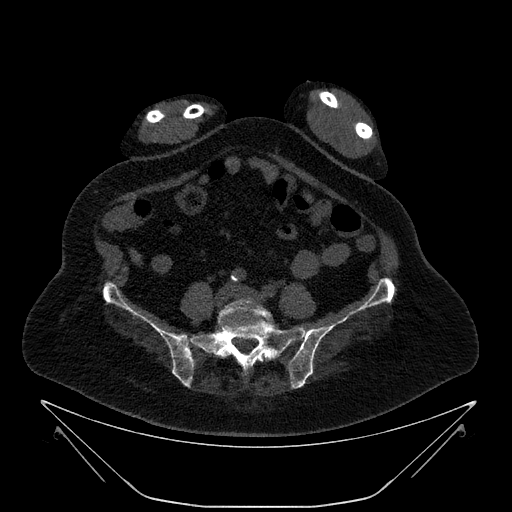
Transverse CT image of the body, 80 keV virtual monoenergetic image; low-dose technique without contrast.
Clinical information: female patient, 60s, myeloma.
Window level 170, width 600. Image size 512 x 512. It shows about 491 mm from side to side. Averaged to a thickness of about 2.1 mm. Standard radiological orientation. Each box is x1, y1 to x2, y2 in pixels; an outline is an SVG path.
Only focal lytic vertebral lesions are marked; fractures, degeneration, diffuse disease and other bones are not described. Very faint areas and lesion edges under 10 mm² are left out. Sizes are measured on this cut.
Lumbar spine.
The slice passes through L5.
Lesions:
No lytic lesion was outlined on this cut.